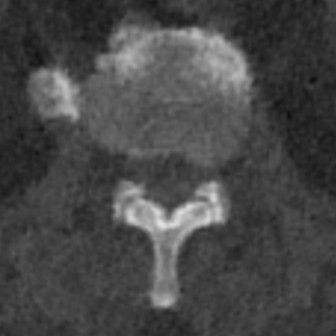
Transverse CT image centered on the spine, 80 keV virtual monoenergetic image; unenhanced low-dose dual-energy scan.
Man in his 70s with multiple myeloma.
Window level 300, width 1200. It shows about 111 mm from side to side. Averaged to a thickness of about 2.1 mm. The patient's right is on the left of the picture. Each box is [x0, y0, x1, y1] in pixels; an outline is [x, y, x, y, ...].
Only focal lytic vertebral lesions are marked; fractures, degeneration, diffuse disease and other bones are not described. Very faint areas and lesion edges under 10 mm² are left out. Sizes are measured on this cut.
Lumbar spine.
The slice cuts parts of L1 and L2.
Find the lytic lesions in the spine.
No lytic lesion was outlined on this cut.